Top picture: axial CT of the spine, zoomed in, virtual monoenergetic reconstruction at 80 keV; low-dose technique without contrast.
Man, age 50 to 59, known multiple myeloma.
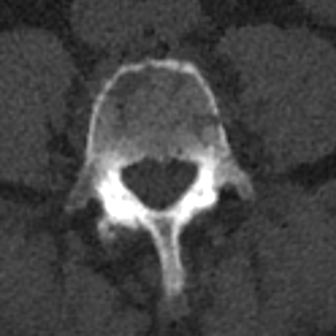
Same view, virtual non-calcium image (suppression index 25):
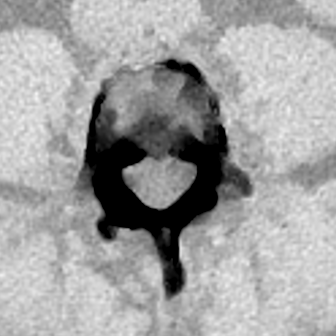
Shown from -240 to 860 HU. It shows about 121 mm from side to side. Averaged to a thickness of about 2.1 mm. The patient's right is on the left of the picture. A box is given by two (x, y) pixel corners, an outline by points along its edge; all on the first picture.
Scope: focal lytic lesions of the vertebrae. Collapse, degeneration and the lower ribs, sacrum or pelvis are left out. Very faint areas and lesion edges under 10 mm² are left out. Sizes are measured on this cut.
Region: lumbar spine.
Recorded lesions:
Focal osteolytic lesion, 24 by 13 mm, outline (147, 68) (151, 69) (148, 76) (154, 88) (152, 91) (146, 88) (138, 88) (129, 96) (131, 101) (124, 106) (124, 112) (129, 120) (125, 126) (118, 126) (121, 123) (119, 109) (114, 106) (116, 98) (109, 96) (109, 90) (116, 85) (120, 76) (126, 73) (144, 73). Focal osteolytic lesion, 7 by 4 mm, at (174, 73)-(186, 91).
Total: two focal osteolytic lesions. Largest: 24 by 13 mm.